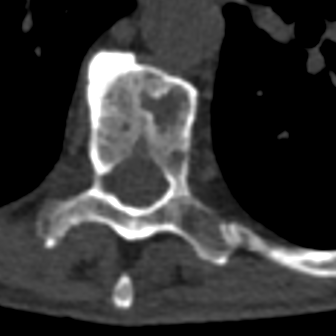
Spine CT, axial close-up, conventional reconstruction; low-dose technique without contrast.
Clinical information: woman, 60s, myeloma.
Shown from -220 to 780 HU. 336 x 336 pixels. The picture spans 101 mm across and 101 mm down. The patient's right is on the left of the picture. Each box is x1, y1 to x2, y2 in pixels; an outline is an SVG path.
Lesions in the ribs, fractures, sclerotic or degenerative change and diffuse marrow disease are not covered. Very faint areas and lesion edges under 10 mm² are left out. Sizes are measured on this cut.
Region: thoracic spine.
The slice cuts parts of T7 and T8.
T8 lies at x1=36 y1=53 x2=232 y2=264.
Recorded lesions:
- Focal lytic lesion, 14 x 11 mm, outline M171 91L183 94L186 100L181 103L175 120L161 129L155 114L141 106V98L145 94L151 99H160Z.
- Focal lytic lesion, 5 x 4 mm, at x1=170 y1=152 x2=184 y2=165.